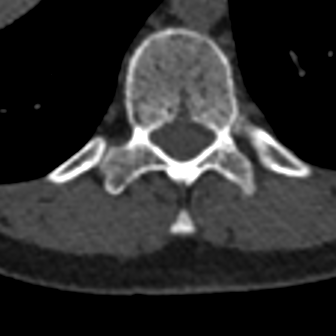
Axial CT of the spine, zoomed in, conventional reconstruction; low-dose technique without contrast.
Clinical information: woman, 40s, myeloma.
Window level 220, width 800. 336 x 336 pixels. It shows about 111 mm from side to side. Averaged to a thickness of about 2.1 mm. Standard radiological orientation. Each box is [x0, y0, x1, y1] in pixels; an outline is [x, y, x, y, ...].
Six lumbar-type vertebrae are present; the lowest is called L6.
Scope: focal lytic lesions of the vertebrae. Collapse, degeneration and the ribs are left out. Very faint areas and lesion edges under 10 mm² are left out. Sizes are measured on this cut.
Region: thoracic spine.
The vertebra's cross-section is at [101, 28, 253, 193].
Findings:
Focal osteolytic lesion, 6 mm, at [171, 34, 187, 42]. Focal osteolytic lesion, 12 mm, at [174, 88, 187, 122].
Summary: two focal osteolytic lesions. Largest: 12 mm.